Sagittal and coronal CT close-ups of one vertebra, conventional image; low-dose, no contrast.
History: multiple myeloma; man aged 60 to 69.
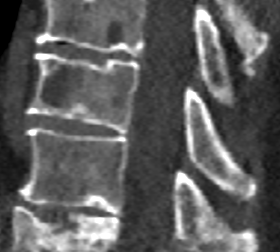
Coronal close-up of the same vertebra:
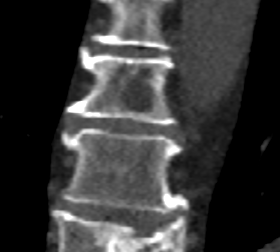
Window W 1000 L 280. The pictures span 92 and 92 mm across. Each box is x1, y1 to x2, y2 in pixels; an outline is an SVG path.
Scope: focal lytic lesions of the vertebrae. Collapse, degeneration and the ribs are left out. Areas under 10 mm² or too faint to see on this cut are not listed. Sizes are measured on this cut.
Thoracic spine.
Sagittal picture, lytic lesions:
[{"label": "lytic lesion", "size": "8 x 5 mm", "location": "x1=107 y1=21 x2=121 y2=42"},
{"label": "lytic lesion", "size": "14 x 9 mm", "location": "outline M61 66L70 70L68 75L70 81L67 84L68 96L61 104L51 105L42 100V86Z"}]
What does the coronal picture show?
[{"label": "lytic lesion", "size": "18 x 14 mm", "location": "outline M124 64L132 66L126 69L120 80L124 89L140 67L149 68L150 75L145 80L152 91V105L148 111L127 109L125 104L112 97V87L109 83L116 69Z"}]
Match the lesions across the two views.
Sagittal x1=42 y1=66 x2=70 y2=105 matches coronal x1=109 y1=64 x2=152 y2=111; AP 9 mm, transverse 14 mm, craniocaudal 16 mm.